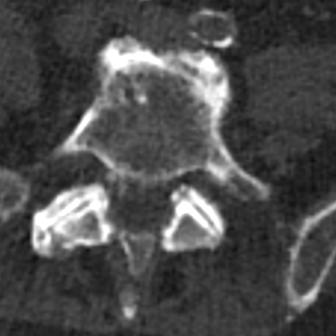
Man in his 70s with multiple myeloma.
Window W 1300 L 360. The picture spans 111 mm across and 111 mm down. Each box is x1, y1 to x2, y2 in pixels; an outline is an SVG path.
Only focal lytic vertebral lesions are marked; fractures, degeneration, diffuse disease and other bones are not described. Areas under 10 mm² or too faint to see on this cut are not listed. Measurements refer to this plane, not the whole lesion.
Axial CT of the spine, zoomed in, standard (polyenergetic) image; low-dose technique without contrast.
Region: lumbar spine.
This is L5.
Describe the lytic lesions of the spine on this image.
No focal lytic lesion is marked on this image.